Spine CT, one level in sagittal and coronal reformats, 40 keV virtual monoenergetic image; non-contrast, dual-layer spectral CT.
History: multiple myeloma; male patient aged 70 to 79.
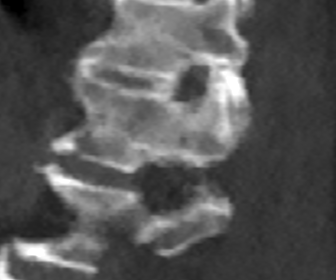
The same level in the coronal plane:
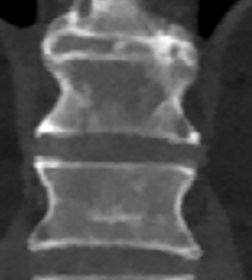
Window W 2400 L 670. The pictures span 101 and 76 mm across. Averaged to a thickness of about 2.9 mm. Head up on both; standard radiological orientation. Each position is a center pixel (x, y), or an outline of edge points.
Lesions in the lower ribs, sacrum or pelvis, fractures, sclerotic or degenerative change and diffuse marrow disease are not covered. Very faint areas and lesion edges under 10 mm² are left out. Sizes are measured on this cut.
Thoracic and lumbar spine.
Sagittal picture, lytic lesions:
| Finding | Size | Location |
|---|---|---|
| lytic lesion | 7 by 5 mm | center (83, 145) |
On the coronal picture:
| Finding | Size | Location |
|---|---|---|
| lytic lesion | 5 by 3 mm | center (180, 127) |
| lytic lesion | 5 by 3 mm | center (41, 235) |
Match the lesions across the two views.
The lesion at center (83, 145) (sagittal) is the one at center (180, 127) (coronal): 6 mm front to back, 3 mm side to side, 5 mm tall.